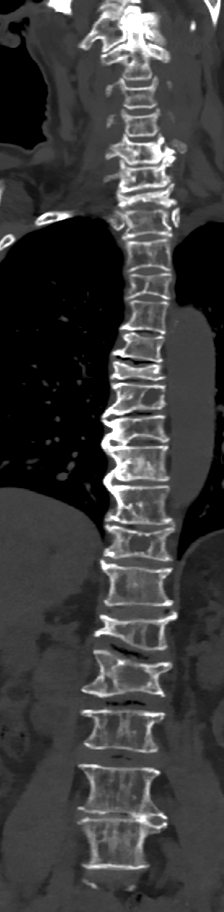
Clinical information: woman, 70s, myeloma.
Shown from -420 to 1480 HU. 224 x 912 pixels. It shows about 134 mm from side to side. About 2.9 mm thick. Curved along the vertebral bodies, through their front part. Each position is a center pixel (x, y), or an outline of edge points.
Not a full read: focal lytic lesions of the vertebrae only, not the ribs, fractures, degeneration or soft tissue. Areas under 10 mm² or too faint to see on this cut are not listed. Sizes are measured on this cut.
Coronal reconstruction of a spine CT, 40 keV virtual monoenergetic image; non-contrast, dual-layer spectral CT.
The image shows C1 to L5.
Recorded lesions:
Focal osteolytic lesion, 14 x 6 mm, at center (132, 57).
Focal osteolytic lesion, 6 x 3 mm, at center (148, 127).
Focal osteolytic lesion, 9 x 8 mm, at center (144, 153).
Focal osteolytic lesion, 16 x 9 mm, at center (142, 178).
Focal osteolytic lesion, 11 x 6 mm, at center (158, 221).
Focal osteolytic lesion, 11 x 8 mm, seen as 2 separate areas, of which the first was measured, center (161, 256) and center (140, 257).
Focal osteolytic lesion, 10 x 6 mm, seen as 2 separate areas, of which the first was measured, center (156, 287) and center (140, 284).
Focal osteolytic lesion, 13 x 6 mm, seen as 2 separate areas, of which the first was measured, center (157, 316) and center (144, 314).
Focal osteolytic lesion, 14 x 8 mm, seen as 2 separate areas, of which the first was measured, center (151, 397) and center (137, 394).
Focal osteolytic lesion, 18 x 7 mm, at center (141, 426).
Focal osteolytic lesion, 16 x 13 mm, seen as 3 separate areas, of which the first was measured, center (138, 500), center (151, 511) and center (126, 514).
Focal osteolytic lesion, 19 x 11 mm, seen as 2 separate areas, of which the first was measured, center (139, 542) and center (156, 546).
Focal osteolytic lesion, 14 x 8 mm, at center (121, 585).
Focal osteolytic lesion, 11 x 6 mm, at center (124, 630).
Focal osteolytic lesion, 14 x 8 mm, seen as 2 separate areas, of which the first was measured, center (152, 635) and center (137, 636).
Focal osteolytic lesion, 9 x 5 mm, at center (109, 683).
Focal osteolytic lesion, 19 x 12 mm, at center (133, 676).
Focal osteolytic lesion, 20 x 11 mm, seen as 2 separate areas, of which the first was measured, center (137, 732) and outline (115, 714) (122, 720) (119, 722) (117, 726) (117, 729) (115, 731) (116, 740) (113, 742) (118, 744) (121, 742) (121, 739) (125, 737) (128, 744) (109, 744) (113, 742) (113, 739) (111, 734) (107, 730) (107, 716).
Focal osteolytic lesion, 21 x 13 mm, seen as 3 separate areas, of which the first was measured, center (108, 789), center (137, 789) and center (126, 778).
Focal osteolytic lesion, 18 x 12 mm, seen as 4 separate areas, of which the first was measured, center (110, 852), center (121, 826), center (99, 827) and center (99, 837).